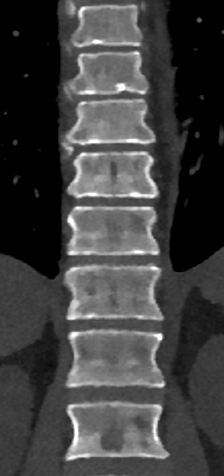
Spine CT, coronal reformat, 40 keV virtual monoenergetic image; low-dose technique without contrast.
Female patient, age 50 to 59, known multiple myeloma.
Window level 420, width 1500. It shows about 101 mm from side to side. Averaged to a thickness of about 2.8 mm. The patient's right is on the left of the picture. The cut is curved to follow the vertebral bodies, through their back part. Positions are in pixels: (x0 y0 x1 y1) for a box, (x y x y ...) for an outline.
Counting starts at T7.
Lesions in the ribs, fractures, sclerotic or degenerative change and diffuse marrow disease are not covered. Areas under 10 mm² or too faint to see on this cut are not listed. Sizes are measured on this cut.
The image shows T7 to L2.
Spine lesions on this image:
- Focal lytic lesion, 12 by 10 mm, at (101 426 122 450).
- Focal lytic lesion, 8 by 5 mm, at (132 417 149 429).